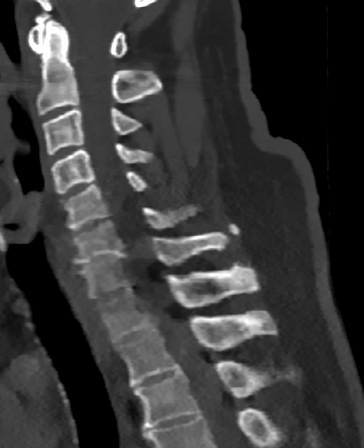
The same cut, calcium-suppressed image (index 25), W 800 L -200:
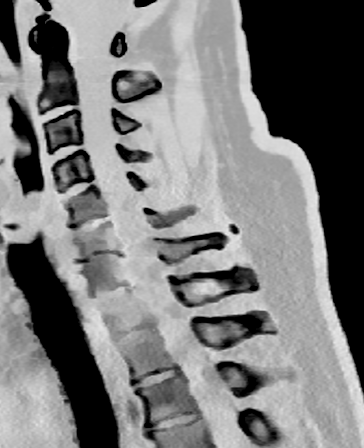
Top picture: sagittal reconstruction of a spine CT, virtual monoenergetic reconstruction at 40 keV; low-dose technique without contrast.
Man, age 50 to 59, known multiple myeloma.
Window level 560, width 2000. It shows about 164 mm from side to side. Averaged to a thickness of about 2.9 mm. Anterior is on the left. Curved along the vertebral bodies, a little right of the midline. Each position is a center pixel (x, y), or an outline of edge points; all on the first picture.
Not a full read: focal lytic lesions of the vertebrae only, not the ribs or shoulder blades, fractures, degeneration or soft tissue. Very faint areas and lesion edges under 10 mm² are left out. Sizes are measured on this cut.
Vertebrae in view: C1 to T4.
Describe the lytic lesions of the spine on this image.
- 8 x 3 mm focal osteolytic lesion, at center (63, 173).